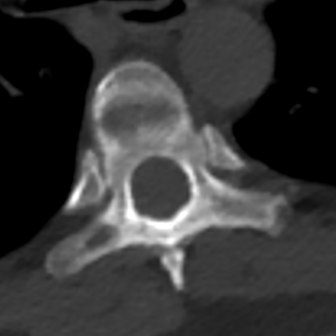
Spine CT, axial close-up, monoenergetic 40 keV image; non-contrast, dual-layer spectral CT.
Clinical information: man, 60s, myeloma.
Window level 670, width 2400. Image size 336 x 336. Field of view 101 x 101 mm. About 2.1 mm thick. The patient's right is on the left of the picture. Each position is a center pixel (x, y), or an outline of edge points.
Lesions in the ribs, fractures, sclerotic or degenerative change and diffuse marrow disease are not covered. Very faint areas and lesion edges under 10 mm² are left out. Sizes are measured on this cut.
Thoracic spine.
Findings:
No lytic lesion was outlined on this cut.